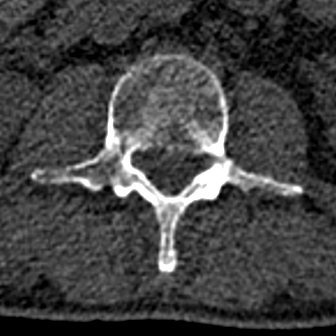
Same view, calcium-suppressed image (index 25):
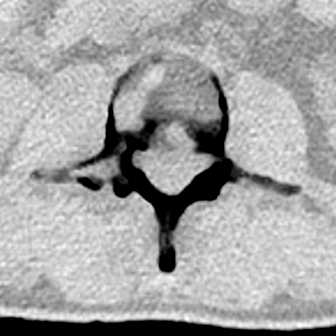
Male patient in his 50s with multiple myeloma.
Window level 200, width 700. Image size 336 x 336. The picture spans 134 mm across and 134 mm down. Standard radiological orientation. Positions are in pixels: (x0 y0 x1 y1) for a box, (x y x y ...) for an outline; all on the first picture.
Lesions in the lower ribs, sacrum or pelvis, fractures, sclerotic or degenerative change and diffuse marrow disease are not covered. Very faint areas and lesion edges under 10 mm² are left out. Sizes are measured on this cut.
First image: axial CT of the spine, zoomed in, conventional reconstruction; low-dose technique without contrast.
Lumbar spine.
The slice passes through L3.
L3 lies at (30 55 301 273).
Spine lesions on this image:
| Finding | Size | Location |
|---|---|---|
| lytic lesion | 34 x 14 mm, about 50 HU inside | outline (164 62 167 62 167 67 163 69 162 83 157 82 149 89 146 93 146 104 137 111 139 115 131 124 133 126 139 124 139 127 133 130 130 128 127 130 117 129 115 126 117 118 113 115 115 97 120 96 125 91 137 91 144 95 143 74 147 74 152 67 155 68) |
| lytic lesion | 14 x 9 mm, about 50 HU inside | (166 122 195 151) |
| lytic lesion | 10 x 6 mm, about 40 HU inside | in 2 parts (size of the first), (205 96 220 120) and (196 110 202 122) |